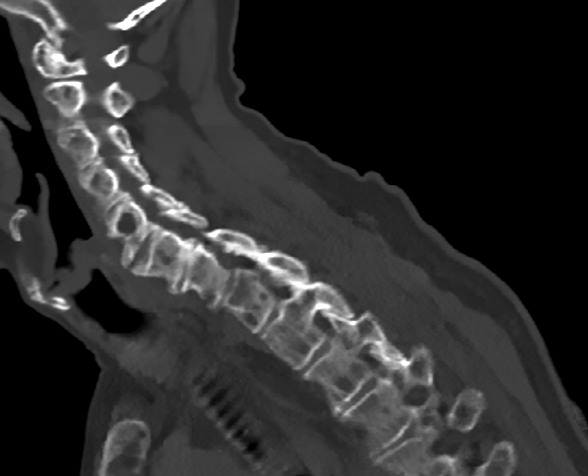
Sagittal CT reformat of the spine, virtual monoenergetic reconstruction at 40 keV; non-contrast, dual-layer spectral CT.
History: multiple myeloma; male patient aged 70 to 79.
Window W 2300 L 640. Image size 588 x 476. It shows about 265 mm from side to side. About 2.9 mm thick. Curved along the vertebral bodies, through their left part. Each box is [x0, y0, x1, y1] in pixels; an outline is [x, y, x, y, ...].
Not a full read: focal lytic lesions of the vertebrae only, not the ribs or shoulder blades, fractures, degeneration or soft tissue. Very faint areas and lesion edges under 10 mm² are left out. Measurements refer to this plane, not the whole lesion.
The image shows C1 to T6.
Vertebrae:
C1: [33, 40, 128, 78]; C2: [44, 81, 132, 132]; C3: [59, 121, 135, 169]; C4: [79, 155, 148, 210]; C5: [107, 184, 182, 265]; C6: [133, 206, 207, 292]; C7: [181, 229, 258, 307]; T1: [224, 249, 308, 332]; T2: [263, 279, 353, 369]; T3: [305, 312, 401, 412]; T4: [341, 347, 432, 449]; T5: [378, 391, 482, 475]; T6: [474, 442, 516, 475]
Findings:
Focal lytic lesion, 0.7 x 0.4 cm, at [71, 129, 80, 142]. 0.7 x 0.4 cm focal lytic lesion, at [92, 174, 100, 188]. Focal lytic lesion, 1.0 x 0.8 cm, at [118, 213, 134, 234]. Focal lytic lesion, 0.8 x 0.4 cm, at [157, 249, 171, 264]. 0.6 x 0.4 cm focal lytic lesion, at [205, 290, 214, 302]. 0.7 x 0.4 cm focal lytic lesion, in 2 parts (size of the first), [244, 312, 256, 325] and [231, 288, 244, 303]. 0.6 x 0.5 cm focal lytic lesion, at [298, 342, 308, 353]. 1.0 x 0.7 cm focal lytic lesion, in 2 parts (size of the first), [333, 376, 353, 391] and [350, 363, 362, 377].
Total: eight focal lytic lesions.